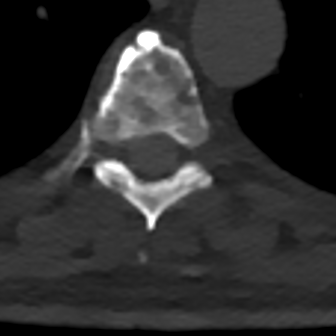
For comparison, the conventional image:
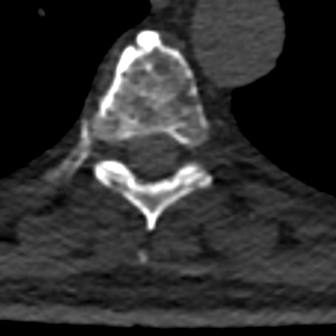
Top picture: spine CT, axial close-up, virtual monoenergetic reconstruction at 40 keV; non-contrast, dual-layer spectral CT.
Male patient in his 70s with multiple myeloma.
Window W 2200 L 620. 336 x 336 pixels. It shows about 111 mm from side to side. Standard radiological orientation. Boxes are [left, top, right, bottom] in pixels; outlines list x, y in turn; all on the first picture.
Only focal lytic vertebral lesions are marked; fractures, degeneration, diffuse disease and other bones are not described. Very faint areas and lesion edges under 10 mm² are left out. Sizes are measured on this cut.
The slice lies in the thoracic spine.
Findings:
| Finding | Size | Location |
|---|---|---|
| lytic lesion | 11 by 6 mm | outline [136, 96, 142, 97, 143, 101, 157, 112, 157, 121, 154, 124, 148, 125, 141, 121, 140, 109, 132, 103] |
| lytic lesion | 8 by 5 mm | seen as 2 separate areas, of which the first was measured, [155, 53, 171, 74] and [177, 89, 193, 104] |